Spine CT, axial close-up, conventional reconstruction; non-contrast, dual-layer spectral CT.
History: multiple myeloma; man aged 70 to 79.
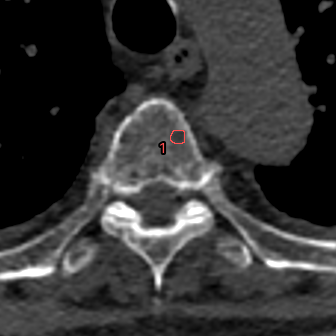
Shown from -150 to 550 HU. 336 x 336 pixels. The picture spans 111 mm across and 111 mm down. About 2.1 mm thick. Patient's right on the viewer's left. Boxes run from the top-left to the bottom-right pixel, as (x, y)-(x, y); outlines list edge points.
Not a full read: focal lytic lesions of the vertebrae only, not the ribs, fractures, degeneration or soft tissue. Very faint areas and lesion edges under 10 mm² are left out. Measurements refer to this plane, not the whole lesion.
Thoracic spine.
The vertebra's cross-section is at (102, 98)-(213, 287).
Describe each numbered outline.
1. 5 x 4 mm lytic lesion, at (171, 131)-(183, 142).